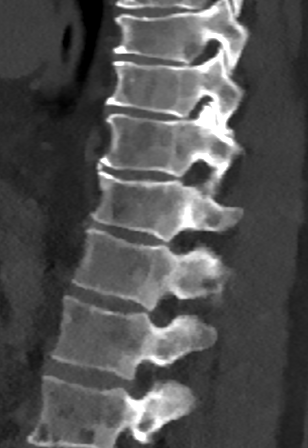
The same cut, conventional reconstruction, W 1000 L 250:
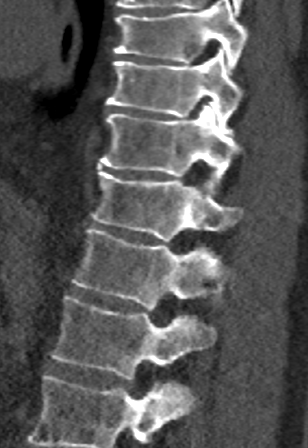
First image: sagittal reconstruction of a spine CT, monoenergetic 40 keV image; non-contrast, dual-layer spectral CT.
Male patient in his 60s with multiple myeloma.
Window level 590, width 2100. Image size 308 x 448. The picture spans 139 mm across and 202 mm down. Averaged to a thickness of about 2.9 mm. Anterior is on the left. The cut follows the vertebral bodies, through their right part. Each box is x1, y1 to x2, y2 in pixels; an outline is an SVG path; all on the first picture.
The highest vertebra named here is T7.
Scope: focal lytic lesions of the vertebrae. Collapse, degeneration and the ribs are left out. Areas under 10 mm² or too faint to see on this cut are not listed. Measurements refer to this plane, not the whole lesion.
Levels shown: T7 to L2.
Spine lesions on this image:
Osteolytic lesion, 6 x 4 mm, at x1=113 y1=205 x2=123 y2=216. Osteolytic lesion, 8 x 4 mm, at x1=39 y1=424 x2=47 y2=439. 8 x 6 mm osteolytic lesion, at x1=81 y1=429 x2=93 y2=443.
Total: three osteolytic lesions.